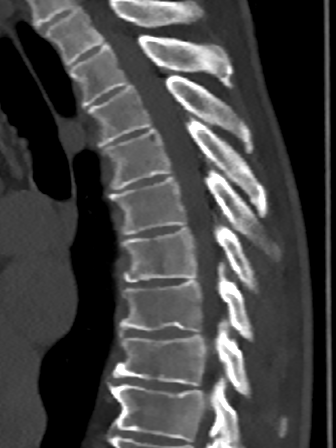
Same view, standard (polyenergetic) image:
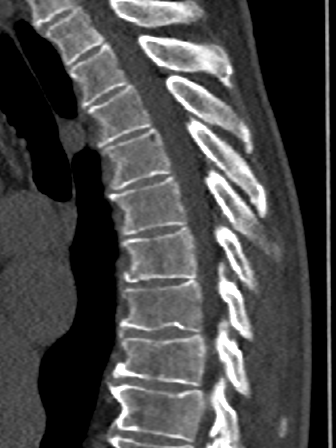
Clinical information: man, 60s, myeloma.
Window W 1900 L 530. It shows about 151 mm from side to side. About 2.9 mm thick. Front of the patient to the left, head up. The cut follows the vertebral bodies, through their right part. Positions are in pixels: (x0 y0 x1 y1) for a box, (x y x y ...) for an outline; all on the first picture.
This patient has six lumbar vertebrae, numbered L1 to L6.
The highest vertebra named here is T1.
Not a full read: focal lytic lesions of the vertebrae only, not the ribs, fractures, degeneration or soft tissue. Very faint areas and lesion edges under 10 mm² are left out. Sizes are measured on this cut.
First image: sagittal reconstruction of a spine CT, 40 keV virtual monoenergetic image; non-contrast, dual-layer spectral CT.
Vertebrae in view: T1 to T11.
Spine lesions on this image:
- 0.6 x 0.4 cm focal osteolytic lesion, at (89 75 98 85).
- 1.0 x 0.8 cm focal osteolytic lesion, at (146 256 165 273).